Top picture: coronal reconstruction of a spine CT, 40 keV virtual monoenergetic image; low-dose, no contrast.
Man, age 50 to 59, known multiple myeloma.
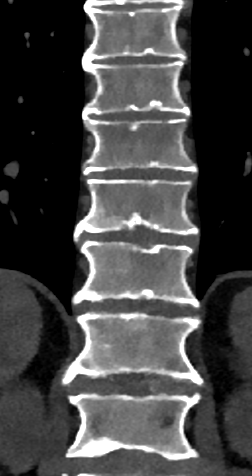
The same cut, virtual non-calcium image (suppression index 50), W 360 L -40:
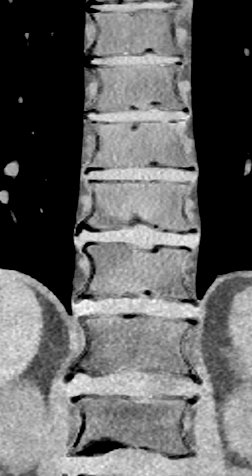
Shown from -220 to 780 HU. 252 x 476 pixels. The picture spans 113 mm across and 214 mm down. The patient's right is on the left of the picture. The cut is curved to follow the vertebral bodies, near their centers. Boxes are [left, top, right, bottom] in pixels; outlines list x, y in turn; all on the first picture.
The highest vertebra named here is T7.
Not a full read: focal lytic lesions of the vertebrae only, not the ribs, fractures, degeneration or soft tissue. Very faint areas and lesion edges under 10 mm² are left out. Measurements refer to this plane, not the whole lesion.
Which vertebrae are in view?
The image shows T7 to L2.
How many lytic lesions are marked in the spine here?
One focal osteolytic lesion.
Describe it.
- Focal osteolytic lesion, 7 mm, at [161, 415, 173, 427].